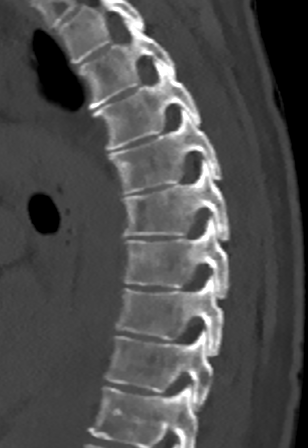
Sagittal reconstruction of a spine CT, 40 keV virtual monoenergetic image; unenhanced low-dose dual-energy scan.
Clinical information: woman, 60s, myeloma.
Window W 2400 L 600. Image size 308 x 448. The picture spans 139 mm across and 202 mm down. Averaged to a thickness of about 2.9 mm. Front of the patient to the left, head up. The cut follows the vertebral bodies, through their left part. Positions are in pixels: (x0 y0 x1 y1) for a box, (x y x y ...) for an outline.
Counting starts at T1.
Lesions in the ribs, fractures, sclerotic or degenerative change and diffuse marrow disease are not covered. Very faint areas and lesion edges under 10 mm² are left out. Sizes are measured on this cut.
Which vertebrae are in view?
Vertebrae in view: T1 to T10.
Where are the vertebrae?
T1: (31 0 76 27); T2: (59 0 143 63); T3: (79 24 175 107); T4: (96 63 199 149); T5: (109 110 221 193); T6: (124 162 227 239); T7: (124 219 227 297); T8: (116 277 223 355); T9: (105 332 212 405); T10: (90 387 197 447)
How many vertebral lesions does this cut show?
Four osteolytic lesions.
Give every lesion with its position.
- Osteolytic lesion, 7 x 6 mm, at (53 1 67 15).
- Osteolytic lesion, 10 x 6 mm, at (96 64 112 82).
- Osteolytic lesion, 6 x 4 mm, seen as 2 separate areas, of which the first was measured, (137 201 145 214) and (137 221 143 231).
- Osteolytic lesion, 4 x 3 mm, at (146 355 155 363).